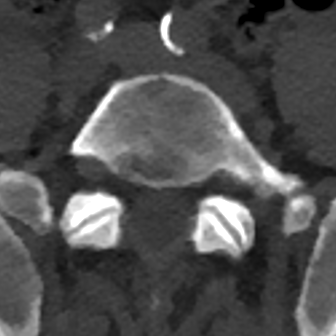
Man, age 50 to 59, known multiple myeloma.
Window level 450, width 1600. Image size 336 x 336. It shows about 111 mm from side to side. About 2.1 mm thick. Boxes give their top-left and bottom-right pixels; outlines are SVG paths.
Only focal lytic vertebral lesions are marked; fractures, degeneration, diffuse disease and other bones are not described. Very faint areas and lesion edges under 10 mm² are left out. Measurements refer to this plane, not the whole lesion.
Axial CT slice, enlarged on the vertebra, 40 keV virtual monoenergetic image; low-dose, no contrast.
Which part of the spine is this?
Lumbar spine.
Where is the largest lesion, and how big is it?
13 x 8 mm osteolytic lesion, at x1=116 y1=153 x2=149 y2=178.
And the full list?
13 x 8 mm osteolytic lesion, at x1=116 y1=153 x2=149 y2=178.
10 x 7 mm osteolytic lesion, at x1=137 y1=79 x2=166 y2=100.